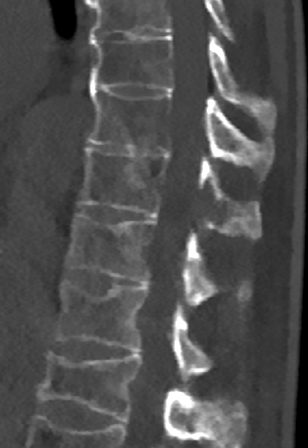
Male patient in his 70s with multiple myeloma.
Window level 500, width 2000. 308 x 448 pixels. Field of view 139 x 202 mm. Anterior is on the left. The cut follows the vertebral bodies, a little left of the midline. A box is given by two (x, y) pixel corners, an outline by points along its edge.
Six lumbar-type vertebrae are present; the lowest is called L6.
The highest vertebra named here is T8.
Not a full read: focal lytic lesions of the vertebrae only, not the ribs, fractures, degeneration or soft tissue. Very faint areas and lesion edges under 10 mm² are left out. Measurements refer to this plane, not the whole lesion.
Sagittal reconstruction of a spine CT, monoenergetic 40 keV image; low-dose, no contrast.
Levels shown: T8 to L3.
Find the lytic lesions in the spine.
- Focal osteolytic lesion, 11 x 7 mm, at (102, 1)-(122, 20).
- Focal osteolytic lesion, 16 x 12 mm, outline (104, 43) (109, 44) (107, 46) (108, 53) (119, 54) (126, 57) (126, 59) (121, 61) (119, 63) (120, 65) (115, 69) (115, 75) (106, 75) (101, 67) (103, 63) (103, 49) (101, 45).
- Focal osteolytic lesion, 5 x 3 mm, at (104, 180)-(113, 187).
- Focal osteolytic lesion, 8 x 6 mm, at (149, 160)-(161, 177).
- Focal osteolytic lesion, 14 x 7 mm, at (95, 229)-(117, 250).
- Focal osteolytic lesion, 8 x 6 mm, at (49, 376)-(63, 391).
- Focal osteolytic lesion, 10 x 7 mm, at (41, 431)-(61, 446).